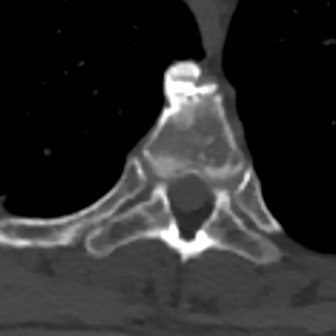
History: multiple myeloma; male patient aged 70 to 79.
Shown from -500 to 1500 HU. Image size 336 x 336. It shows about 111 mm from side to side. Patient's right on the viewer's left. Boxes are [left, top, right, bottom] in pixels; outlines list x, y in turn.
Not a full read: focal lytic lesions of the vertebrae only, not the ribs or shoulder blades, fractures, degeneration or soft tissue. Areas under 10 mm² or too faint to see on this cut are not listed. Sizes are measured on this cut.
Transverse CT image centered on the spine, virtual monoenergetic reconstruction at 40 keV; low-dose technique without contrast.
Region: thoracic spine.
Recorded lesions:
| Label | Size on this cut | Position |
|---|---|---|
| focal osteolytic lesion | 8 x 4 mm | [198, 119, 220, 132] |
| focal osteolytic lesion | 7 x 5 mm | [210, 142, 226, 161] |